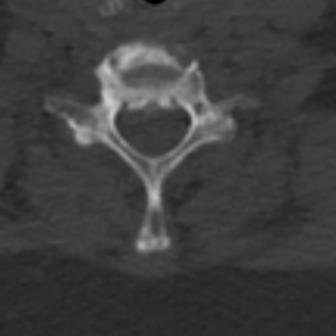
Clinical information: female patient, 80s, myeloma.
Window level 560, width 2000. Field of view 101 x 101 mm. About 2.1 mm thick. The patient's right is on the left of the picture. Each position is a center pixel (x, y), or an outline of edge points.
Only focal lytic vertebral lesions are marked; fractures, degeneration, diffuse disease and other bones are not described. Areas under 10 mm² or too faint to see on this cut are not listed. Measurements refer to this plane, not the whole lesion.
Axial CT slice, enlarged on the vertebra, conventional image; low-dose technique without contrast.
Region: cervical spine.
The slice cuts parts of C6 and C7.
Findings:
No focal lytic lesion is marked on this image.